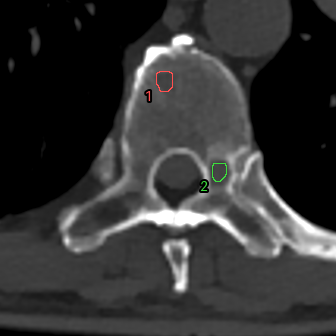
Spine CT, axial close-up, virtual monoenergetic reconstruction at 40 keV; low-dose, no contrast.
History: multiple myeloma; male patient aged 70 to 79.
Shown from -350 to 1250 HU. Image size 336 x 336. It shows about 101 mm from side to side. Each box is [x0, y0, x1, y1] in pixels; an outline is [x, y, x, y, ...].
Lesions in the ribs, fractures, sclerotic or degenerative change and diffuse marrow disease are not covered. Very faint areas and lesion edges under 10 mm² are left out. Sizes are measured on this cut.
The slice lies in the thoracic spine.
The vertebra's cross-section is at [60, 35, 278, 257].
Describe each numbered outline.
1. 6 x 4 mm osteolytic lesion, at [157, 72, 171, 90].
2. 6 x 4 mm osteolytic lesion, at [213, 164, 225, 180].